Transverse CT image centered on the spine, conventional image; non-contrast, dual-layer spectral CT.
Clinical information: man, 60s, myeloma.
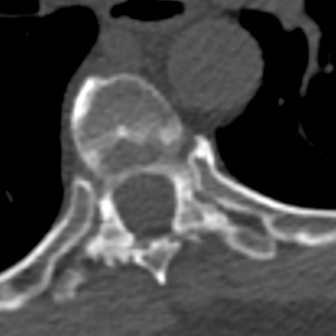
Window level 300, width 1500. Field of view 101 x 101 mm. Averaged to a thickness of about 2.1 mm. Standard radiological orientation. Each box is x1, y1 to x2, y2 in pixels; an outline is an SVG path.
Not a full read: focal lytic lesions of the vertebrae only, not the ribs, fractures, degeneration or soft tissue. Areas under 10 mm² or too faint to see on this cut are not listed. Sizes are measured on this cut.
Thoracic spine.
Levels in the slice: T6 and T7.
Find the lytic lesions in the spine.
No lytic lesion is recorded on this cut.